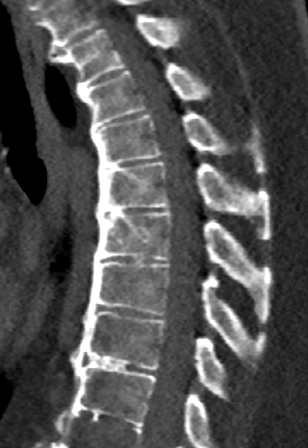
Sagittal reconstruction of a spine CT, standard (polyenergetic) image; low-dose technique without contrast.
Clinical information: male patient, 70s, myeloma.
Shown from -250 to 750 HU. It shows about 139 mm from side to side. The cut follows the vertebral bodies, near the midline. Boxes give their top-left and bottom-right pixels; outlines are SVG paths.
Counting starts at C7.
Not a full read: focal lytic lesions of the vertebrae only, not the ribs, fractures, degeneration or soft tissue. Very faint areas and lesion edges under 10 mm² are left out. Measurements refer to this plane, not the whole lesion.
Levels shown: C7 to T10.
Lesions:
| Finding | Size | Location |
|---|---|---|
| focal osteolytic lesion | 16 mm | x1=94 y1=316 x2=111 y2=350 |
| focal osteolytic lesion | 17 mm | outline M102 372H107L104 377L106 384L99 390L97 401L88 404L90 395L89 385Z |
| focal osteolytic lesion | partly visible | outline M77 421H86L113 429L129 428L136 435V441L132 447H70L73 435L72 426Z |